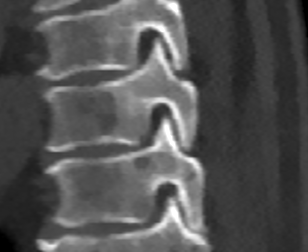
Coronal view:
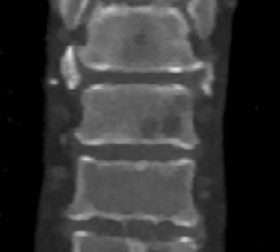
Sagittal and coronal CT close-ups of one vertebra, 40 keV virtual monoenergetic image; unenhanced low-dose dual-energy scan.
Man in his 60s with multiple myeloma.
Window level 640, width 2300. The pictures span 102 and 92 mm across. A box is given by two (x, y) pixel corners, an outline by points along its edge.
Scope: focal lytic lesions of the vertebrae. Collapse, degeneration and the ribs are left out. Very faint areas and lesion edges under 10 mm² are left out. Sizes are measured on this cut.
Region: thoracic spine.
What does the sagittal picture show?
17 x 8 mm osteolytic lesion, outline (74, 93) (78, 99) (82, 99) (83, 94) (94, 98) (94, 106) (99, 106) (104, 112) (111, 110) (115, 114) (115, 123) (110, 127) (109, 132) (99, 132) (101, 125) (94, 113) (75, 110). Osteolytic lesion, 8 x 3 mm, at (78, 190)-(100, 200). Osteolytic lesion, 6 x 3 mm, at (134, 157)-(149, 167).
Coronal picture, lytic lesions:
Osteolytic lesion, 10 x 6 mm, in 2 parts (size of the first), (160, 106)-(180, 136) and (140, 119)-(159, 137).